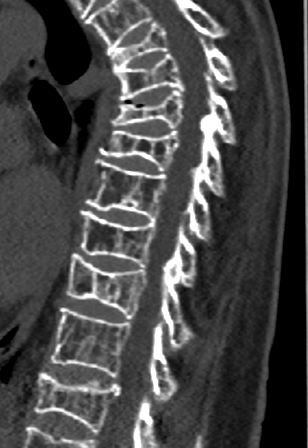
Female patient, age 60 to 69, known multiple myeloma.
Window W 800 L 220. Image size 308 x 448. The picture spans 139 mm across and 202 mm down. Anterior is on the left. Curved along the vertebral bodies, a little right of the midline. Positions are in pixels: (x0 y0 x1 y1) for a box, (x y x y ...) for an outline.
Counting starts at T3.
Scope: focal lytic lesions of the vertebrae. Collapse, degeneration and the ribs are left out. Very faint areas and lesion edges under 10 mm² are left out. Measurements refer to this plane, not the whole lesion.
Sagittal CT reformat of the spine, conventional image; non-contrast, dual-layer spectral CT.
Vertebrae in view: T3 to L2.
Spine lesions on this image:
- Osteolytic lesion, 13 mm, seen as 2 separate areas, of which the first was measured, outline (119 13 124 16 122 30 120 31 118 27 114 27 113 31 117 36 115 39 111 39 108 33 96 21 96 18 100 17 102 19 107 19 108 15 115 17) and (123 0 135 11).
- Osteolytic lesion, 9 mm, at (130 72 144 91).
- Osteolytic lesion, 5 mm, at (131 111 142 118).
- Osteolytic lesion, 6 mm, at (166 101 176 113).
- Osteolytic lesion, 8 mm, seen as 3 separate areas, of which the first was measured, (156 142 163 160), (136 140 150 151) and (121 136 133 150).
- Osteolytic lesion, 19 mm, seen as 2 separate areas, of which the first was measured, (101 169 135 204) and outline (146 179 158 179 159 183 153 189 150 196 150 202 145 207 143 200 144 195 140 186).
- Osteolytic lesion, 16 mm, seen as 3 separate areas, of which the first was measured, (86 221 116 250), (122 231 139 247) and (131 250 139 257).
- Osteolytic lesion, 9 mm, at (75 277 90 293).
- Osteolytic lesion, 20 mm, seen as 3 separate areas, of which the first was measured, outline (69 316 79 320 81 325 89 331 89 333 84 335 80 340 67 343 69 350 76 345 76 357 63 360 60 358 60 348 67 342 67 336 75 332 72 329 67 329 67 317), (87 345 100 355) and (101 325 115 332).
- Osteolytic lesion, 6 mm, at (56 392 66 404).
- Osteolytic lesion, partly visible, at (30 436 46 447).